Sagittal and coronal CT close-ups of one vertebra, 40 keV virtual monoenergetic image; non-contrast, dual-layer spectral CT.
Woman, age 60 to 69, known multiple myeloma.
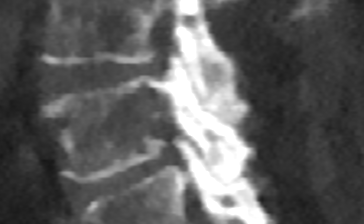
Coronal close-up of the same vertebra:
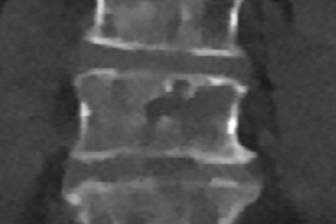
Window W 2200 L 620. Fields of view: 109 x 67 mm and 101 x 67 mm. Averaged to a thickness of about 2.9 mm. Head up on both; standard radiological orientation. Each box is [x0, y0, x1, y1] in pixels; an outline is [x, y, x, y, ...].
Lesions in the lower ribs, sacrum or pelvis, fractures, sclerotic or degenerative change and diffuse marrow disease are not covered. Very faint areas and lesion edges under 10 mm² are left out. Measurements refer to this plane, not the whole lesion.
Region: lumbar spine.
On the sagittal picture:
1.8 x 1.4 cm focal osteolytic lesion, in 2 parts (size of the first), [81, 8, 132, 57] and [59, 6, 74, 25]. Focal osteolytic lesion, 3.0 x 1.6 cm, outline [143, 86, 153, 89, 158, 95, 158, 109, 153, 111, 147, 106, 143, 110, 141, 148, 132, 146, 125, 150, 112, 141, 105, 141, 83, 152, 75, 148, 89, 125, 101, 122, 118, 100]. Partly shown focal osteolytic lesion, at [101, 202, 135, 223].
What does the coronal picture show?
0.7 x 0.5 cm focal osteolytic lesion, at [101, 14, 116, 37]. Partly shown focal osteolytic lesion, in 2 parts, [195, 0, 233, 48] and [168, 17, 179, 32]. Focal osteolytic lesion, 2.8 x 1.9 cm, outline [177, 80, 187, 82, 181, 90, 185, 99, 192, 98, 201, 87, 208, 90, 213, 86, 229, 86, 233, 91, 221, 144, 211, 146, 199, 137, 186, 138, 178, 120, 167, 115, 147, 126, 147, 103, 169, 95]. Partly shown focal osteolytic lesion, at [124, 212, 145, 223]. Focal osteolytic lesion, partly shown, at [191, 196, 217, 223].
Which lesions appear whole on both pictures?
The lesion at [75, 86, 158, 152] (sagittal) is the one at [146, 80, 233, 146] (coronal): 25 mm front to back, 26 mm side to side, 20 mm tall.